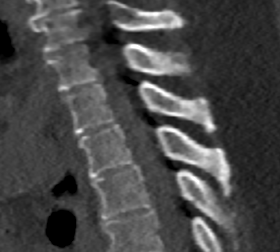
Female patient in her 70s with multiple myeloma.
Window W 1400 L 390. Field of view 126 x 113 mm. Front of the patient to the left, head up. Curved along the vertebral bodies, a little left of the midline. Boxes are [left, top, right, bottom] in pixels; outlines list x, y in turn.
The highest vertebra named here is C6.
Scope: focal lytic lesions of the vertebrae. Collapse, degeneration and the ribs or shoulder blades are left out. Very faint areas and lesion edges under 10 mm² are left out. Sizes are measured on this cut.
Sagittal reconstruction of a spine CT, conventional reconstruction; unenhanced low-dose dual-energy scan.
The image shows C6 to T5.
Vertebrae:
C6: [28, 0, 77, 20]; C7: [30, 0, 183, 52]; T1: [45, 43, 187, 91]; T2: [65, 82, 215, 132]; T3: [78, 126, 231, 195]; T4: [93, 166, 231, 227]; T5: [103, 210, 220, 251]
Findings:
[{"label": "focal lytic lesion", "size": "0.5 x 0.3 cm", "location": "[95, 153, 102, 161]"},
{"label": "focal lytic lesion", "size": "0.7 x 0.3 cm", "location": "[102, 186, 116, 192]"}]